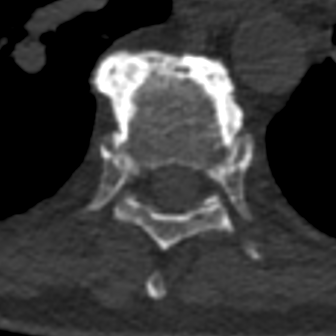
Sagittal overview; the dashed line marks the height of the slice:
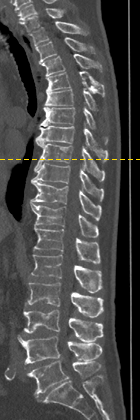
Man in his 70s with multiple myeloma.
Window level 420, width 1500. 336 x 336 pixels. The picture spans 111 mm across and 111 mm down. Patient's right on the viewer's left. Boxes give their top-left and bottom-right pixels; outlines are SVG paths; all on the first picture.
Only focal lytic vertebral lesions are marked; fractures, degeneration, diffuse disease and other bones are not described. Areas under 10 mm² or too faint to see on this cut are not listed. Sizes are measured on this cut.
Top picture: transverse CT image centered on the spine, conventional image; low-dose, no contrast.
The slice cuts parts of T7 and T8.
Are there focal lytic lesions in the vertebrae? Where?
No lytic lesion was outlined on this cut.